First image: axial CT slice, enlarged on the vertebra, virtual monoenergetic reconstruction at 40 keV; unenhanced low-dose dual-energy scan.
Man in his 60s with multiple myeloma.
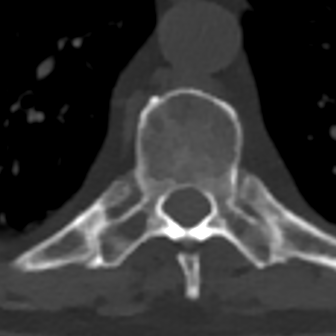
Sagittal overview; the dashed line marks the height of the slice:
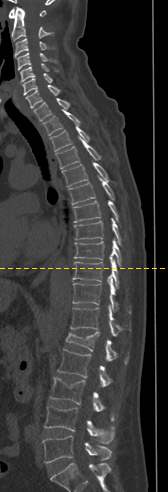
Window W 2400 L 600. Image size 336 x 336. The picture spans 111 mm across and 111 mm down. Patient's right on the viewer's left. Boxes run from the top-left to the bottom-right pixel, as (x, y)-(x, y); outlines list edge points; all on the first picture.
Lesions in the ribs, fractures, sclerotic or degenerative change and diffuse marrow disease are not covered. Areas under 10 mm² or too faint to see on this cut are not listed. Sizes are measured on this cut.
The slice cuts parts of T9 and T10.
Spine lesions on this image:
Focal osteolytic lesion, 0.6 x 0.5 cm, at (149, 117)-(163, 133). Focal osteolytic lesion, 1.6 x 0.9 cm, outline (183, 93) (209, 102) (213, 106) (213, 111) (207, 117) (188, 116) (183, 121) (171, 118) (167, 114) (167, 103) (174, 96).
In all, two focal osteolytic lesions on this image. Largest: 1.6 x 0.9 cm.